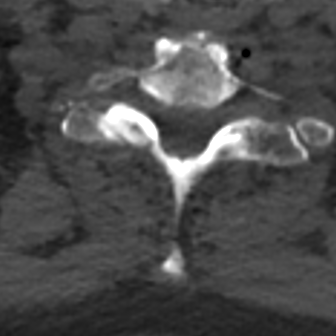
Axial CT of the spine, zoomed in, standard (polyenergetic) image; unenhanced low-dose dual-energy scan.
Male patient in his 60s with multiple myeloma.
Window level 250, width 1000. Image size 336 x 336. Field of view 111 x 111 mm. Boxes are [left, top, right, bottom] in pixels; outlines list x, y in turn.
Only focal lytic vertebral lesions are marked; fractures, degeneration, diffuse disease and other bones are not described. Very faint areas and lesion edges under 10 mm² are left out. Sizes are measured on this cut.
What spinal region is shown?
Region: cervical and thoracic spine.
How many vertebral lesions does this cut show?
One lytic lesion.
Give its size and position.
- Lytic lesion, 14 x 7 mm, outline [179, 53, 185, 54, 188, 59, 205, 62, 206, 66, 194, 67, 189, 73, 185, 72, 182, 67, 166, 70, 164, 66].